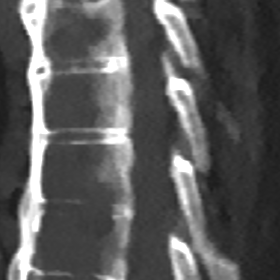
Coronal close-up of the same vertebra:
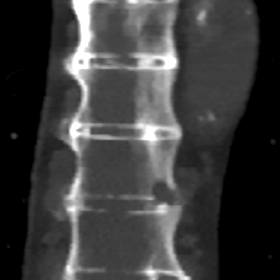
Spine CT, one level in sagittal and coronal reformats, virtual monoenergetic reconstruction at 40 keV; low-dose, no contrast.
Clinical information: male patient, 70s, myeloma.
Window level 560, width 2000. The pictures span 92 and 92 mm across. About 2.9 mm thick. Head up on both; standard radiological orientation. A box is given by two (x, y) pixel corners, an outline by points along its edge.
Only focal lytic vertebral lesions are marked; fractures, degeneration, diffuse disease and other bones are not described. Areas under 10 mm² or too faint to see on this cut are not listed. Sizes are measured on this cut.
Region: thoracic spine.
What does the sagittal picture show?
- Osteolytic lesion, 21 mm, at (44, 15)-(106, 59).
- Osteolytic lesion, 23 mm, outline (74, 73) (88, 73) (96, 79) (91, 85) (91, 99) (99, 108) (94, 125) (52, 129) (44, 119) (44, 101) (50, 93) (53, 77).
- Osteolytic lesion, 28 mm, outline (53, 144) (97, 145) (102, 161) (94, 167) (94, 173) (98, 182) (114, 192) (114, 200) (86, 203) (75, 199) (49, 204) (41, 188) (41, 169) (44, 152).
- Osteolytic lesion, 30 mm, outline (47, 212) (107, 215) (114, 221) (103, 238) (99, 272) (78, 276) (69, 271) (47, 271) (33, 264) (36, 238).
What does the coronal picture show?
- Osteolytic lesion, 15 mm, seen as 2 separate areas, of which the first was measured, (96, 11)-(136, 54) and (143, 16)-(163, 41).
- Osteolytic lesion, 21 mm, outline (106, 69) (136, 73) (133, 122) (99, 122) (91, 117) (90, 89) (96, 81) (94, 73).
- Osteolytic lesion, 23 mm, outline (91, 140) (124, 140) (135, 154) (145, 157) (142, 171) (137, 173) (139, 182) (136, 193) (109, 194) (104, 199) (100, 194) (90, 193) (84, 188) (87, 180) (84, 151).
- Osteolytic lesion, 9 mm, at (152, 181)-(175, 204).
- Osteolytic lesion, 27 mm, outline (109, 210) (143, 217) (146, 226) (154, 232) (148, 240) (151, 252) (148, 258) (132, 270) (113, 272) (84, 264) (78, 218) (85, 211).
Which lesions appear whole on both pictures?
The lesion at (44, 73)-(99, 129) (sagittal) is the one at (90, 69)-(136, 122) (coronal): 18 mm front to back, 15 mm side to side, 19 mm tall.
The lesion at (41, 144)-(114, 204) (sagittal) is the one at (84, 140)-(145, 199) (coronal): 24 mm front to back, 20 mm side to side, 20 mm tall.
The lesion at (33, 212)-(114, 276) (sagittal) is the one at (78, 210)-(154, 272) (coronal): 27 mm front to back, 25 mm side to side, 21 mm tall.